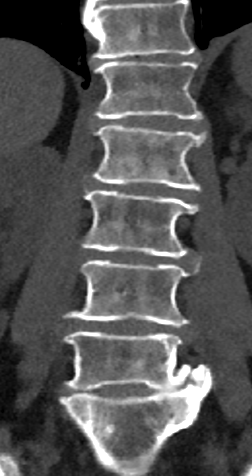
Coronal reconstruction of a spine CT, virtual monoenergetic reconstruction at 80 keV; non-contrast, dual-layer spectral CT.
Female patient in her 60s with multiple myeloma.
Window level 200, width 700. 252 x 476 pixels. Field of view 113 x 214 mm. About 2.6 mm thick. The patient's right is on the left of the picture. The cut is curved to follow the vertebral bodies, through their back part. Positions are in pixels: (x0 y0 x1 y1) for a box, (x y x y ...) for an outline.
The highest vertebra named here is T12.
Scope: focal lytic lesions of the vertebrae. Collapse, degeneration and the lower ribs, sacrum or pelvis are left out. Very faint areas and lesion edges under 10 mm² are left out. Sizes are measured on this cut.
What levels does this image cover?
Vertebrae in view: T12 to L5.
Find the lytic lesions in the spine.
No lytic lesion was outlined on this cut.